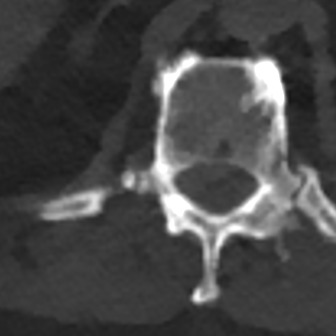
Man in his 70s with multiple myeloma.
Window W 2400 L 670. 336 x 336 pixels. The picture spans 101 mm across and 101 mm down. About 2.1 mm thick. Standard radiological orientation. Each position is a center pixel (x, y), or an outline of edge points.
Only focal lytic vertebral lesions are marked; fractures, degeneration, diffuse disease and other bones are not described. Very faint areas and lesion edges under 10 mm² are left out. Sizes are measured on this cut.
Axial CT of the spine, zoomed in, 40 keV virtual monoenergetic image; low-dose technique without contrast.
Thoracic spine.
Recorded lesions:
No lytic lesion was outlined on this cut.